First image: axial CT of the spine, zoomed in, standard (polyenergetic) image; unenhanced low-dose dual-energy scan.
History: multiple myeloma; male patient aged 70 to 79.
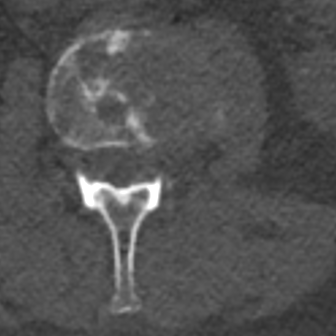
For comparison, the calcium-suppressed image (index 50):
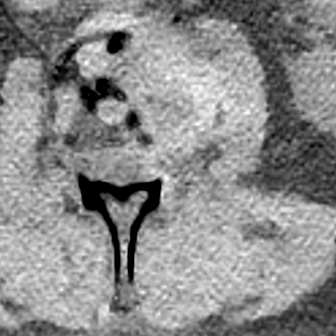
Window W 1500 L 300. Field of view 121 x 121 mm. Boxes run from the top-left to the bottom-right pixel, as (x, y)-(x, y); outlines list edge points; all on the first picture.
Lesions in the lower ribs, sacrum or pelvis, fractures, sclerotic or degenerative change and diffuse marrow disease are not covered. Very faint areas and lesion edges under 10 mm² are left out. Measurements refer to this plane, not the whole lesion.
Region: lumbar spine.
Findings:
16 x 7 mm lytic lesion, at (56, 90)-(77, 133). 16 x 12 mm lytic lesion, seen as 3 separate areas, of which the first was measured, (77, 42)-(116, 76), (98, 101)-(124, 122) and (118, 131)-(133, 141). 4 x 3 mm lytic lesion, at (120, 231)-(127, 243).
In all, three lytic lesions on this image.